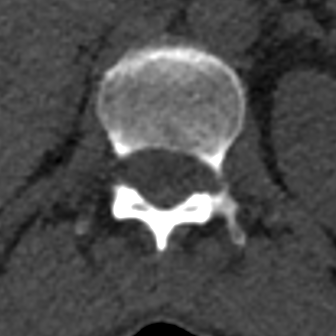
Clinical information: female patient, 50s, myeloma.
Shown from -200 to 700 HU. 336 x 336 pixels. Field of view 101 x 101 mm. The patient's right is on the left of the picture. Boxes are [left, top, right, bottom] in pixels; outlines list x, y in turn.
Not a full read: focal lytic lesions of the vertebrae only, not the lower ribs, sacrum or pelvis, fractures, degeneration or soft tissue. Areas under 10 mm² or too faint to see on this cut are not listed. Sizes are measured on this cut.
Spine CT, axial close-up, conventional image; low-dose technique without contrast.
Lumbar spine.
Lesions:
No focal lytic lesion is marked on this image.